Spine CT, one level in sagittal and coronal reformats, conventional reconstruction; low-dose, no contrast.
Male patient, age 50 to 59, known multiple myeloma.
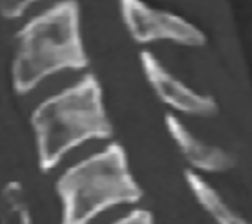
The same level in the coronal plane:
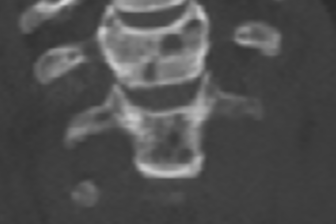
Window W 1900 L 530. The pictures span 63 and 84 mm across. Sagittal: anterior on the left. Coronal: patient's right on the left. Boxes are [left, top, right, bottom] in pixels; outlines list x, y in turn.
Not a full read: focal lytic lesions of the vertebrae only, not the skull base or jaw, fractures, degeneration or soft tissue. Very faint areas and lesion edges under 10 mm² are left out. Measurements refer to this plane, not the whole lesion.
The pictures show the cervical spine.
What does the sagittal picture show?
5 x 4 mm focal lytic lesion, at [44, 24, 62, 42]. 12 x 4 mm focal lytic lesion, outline [50, 105, 54, 107, 54, 117, 63, 129, 58, 133, 58, 147, 53, 152, 47, 148, 51, 141, 51, 121, 44, 112].
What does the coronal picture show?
7 x 5 mm focal lytic lesion, outline [168, 34, 181, 34, 181, 45, 164, 54, 163, 38]. Focal lytic lesion, 13 x 9 mm, outline [176, 116, 184, 124, 181, 144, 192, 156, 178, 163, 155, 163, 151, 159, 152, 150, 166, 140].
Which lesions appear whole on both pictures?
The lesion at [44, 24, 62, 42] (sagittal) is the one at [163, 34, 182, 54] (coronal): 5 mm front to back, 5 mm side to side, 5 mm tall.
Sagittal [44, 105, 63, 152] matches coronal [151, 116, 192, 163]; AP 5 mm, transverse 10 mm, craniocaudal 12 mm.